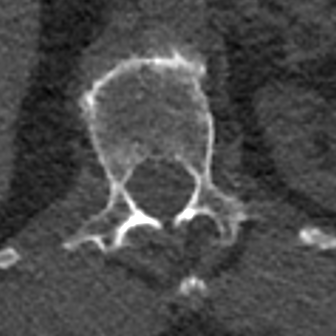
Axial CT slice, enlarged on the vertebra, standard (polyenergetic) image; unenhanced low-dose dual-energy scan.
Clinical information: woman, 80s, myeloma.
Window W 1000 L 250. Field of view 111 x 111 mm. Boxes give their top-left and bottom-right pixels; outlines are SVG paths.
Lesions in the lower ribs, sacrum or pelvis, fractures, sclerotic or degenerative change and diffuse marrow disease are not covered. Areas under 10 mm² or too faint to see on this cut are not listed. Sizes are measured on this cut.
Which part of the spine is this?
Thoracic and lumbar spine.
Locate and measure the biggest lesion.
No focal lytic lesion is marked on this image.